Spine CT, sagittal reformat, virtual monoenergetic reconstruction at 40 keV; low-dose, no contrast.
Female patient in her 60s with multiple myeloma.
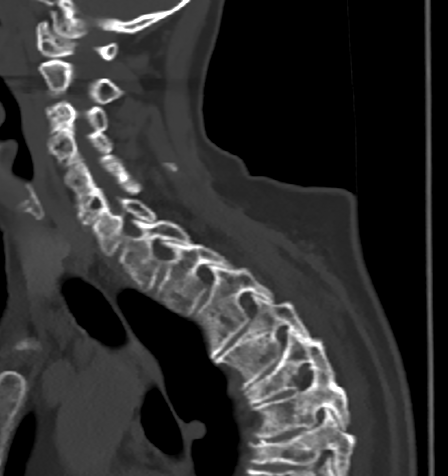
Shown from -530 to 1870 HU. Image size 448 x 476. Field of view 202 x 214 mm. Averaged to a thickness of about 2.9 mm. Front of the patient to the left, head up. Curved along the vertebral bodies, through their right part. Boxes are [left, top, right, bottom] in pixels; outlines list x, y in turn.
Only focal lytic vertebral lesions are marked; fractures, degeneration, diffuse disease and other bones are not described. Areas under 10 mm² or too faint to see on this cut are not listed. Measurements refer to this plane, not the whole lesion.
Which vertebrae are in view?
The image shows C1 to T8.
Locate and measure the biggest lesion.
Focal osteolytic lesion, 13 mm, at [283, 450, 312, 461].
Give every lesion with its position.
Focal osteolytic lesion, 5 mm, at [91, 199, 100, 208].
Focal osteolytic lesion, 10 mm, at [171, 293, 191, 308].
Focal osteolytic lesion, 9 mm, at [217, 314, 232, 327].
Focal osteolytic lesion, 7 mm, at [223, 284, 237, 294].
Focal osteolytic lesion, 6 mm, at [292, 378, 304, 386].
Focal osteolytic lesion, 10 mm, at [279, 403, 293, 423].
Focal osteolytic lesion, 13 mm, at [283, 450, 312, 461].